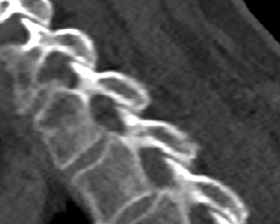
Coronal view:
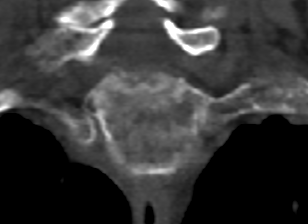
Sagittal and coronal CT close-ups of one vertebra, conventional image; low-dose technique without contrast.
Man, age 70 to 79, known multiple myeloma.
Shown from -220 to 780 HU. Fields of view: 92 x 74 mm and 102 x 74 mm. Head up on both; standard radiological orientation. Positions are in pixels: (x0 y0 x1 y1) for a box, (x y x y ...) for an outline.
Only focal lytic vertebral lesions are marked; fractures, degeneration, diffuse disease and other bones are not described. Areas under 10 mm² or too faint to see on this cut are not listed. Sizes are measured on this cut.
Cervical and thoracic spine.
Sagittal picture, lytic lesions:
- Lytic lesion, 0.4 x 0.3 cm, at (19 73 29 85).
- Lytic lesion, 1.0 x 0.6 cm, at (45 99 70 125).
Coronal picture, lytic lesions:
- Lytic lesion, 0.5 x 0.3 cm, at (115 130 128 139).
- Lytic lesion, 0.8 x 0.2 cm, at (159 147 181 153).
- Lytic lesion, 1.2 x 0.8 cm, at (160 100 193 127).
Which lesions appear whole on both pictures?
The lesion at (45 99 70 125) (sagittal) is the one at (160 100 193 127) (coronal).